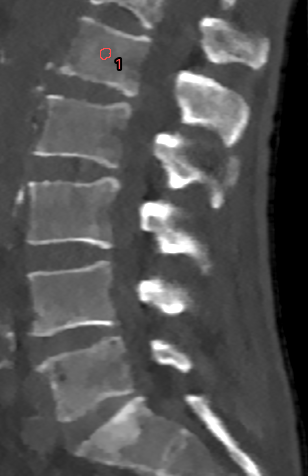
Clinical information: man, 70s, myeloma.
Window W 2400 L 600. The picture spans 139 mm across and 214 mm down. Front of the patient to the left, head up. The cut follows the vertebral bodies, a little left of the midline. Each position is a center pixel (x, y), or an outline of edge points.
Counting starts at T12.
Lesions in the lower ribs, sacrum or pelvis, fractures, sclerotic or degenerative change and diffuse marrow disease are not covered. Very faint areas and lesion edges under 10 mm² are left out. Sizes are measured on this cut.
Sagittal reconstruction of a spine CT, 40 keV virtual monoenergetic image; low-dose, no contrast.
Levels shown: T12 to L5.
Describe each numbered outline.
1. 5 by 4 mm lytic lesion, at center (105, 53).